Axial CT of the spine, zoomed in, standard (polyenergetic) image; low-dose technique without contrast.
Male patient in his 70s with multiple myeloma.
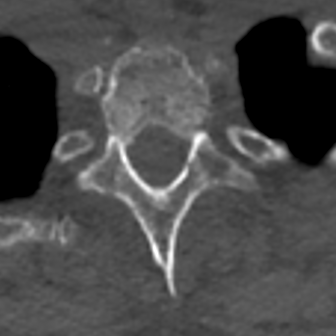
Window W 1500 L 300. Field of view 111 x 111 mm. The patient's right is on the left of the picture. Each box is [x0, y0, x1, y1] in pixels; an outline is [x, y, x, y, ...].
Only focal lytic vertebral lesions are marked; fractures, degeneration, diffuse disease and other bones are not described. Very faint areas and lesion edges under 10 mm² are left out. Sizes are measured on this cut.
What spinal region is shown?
Region: thoracic spine.
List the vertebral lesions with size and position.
7 x 5 mm focal osteolytic lesion, at [120, 65, 140, 79].
6 x 3 mm focal osteolytic lesion, at [185, 80, 202, 94].